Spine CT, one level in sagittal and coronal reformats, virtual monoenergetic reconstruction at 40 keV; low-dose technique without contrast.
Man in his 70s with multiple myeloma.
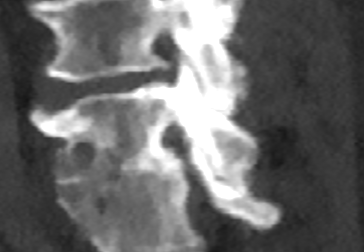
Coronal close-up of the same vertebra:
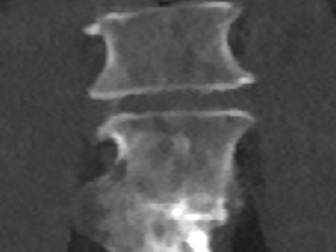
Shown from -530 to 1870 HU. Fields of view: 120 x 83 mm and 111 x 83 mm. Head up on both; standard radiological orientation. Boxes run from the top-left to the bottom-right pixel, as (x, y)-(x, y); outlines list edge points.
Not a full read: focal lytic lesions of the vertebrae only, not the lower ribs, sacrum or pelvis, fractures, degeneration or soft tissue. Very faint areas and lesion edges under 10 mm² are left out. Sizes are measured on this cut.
Lumbar spine.
Centered on L4. Neighbors in view: L2, L3 and L5.
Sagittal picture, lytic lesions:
7 x 6 mm focal osteolytic lesion, at (74, 142)-(93, 161). 9 x 5 mm focal osteolytic lesion, at (115, 122)-(129, 147). Focal osteolytic lesion, 5 x 3 mm, at (97, 197)-(105, 212).
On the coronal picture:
Focal osteolytic lesion, 4 x 3 mm, at (182, 63)-(192, 73). Focal osteolytic lesion, 7 x 4 mm, at (114, 160)-(126, 180). Focal osteolytic lesion, 9 x 4 mm, in 2 parts (size of the first), (153, 118)-(178, 135) and (156, 142)-(170, 159).
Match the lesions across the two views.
The lesion at (74, 142)-(93, 161) (sagittal) is the one at (114, 160)-(126, 180) (coronal): 6 mm front to back, 4 mm side to side, 7 mm tall.